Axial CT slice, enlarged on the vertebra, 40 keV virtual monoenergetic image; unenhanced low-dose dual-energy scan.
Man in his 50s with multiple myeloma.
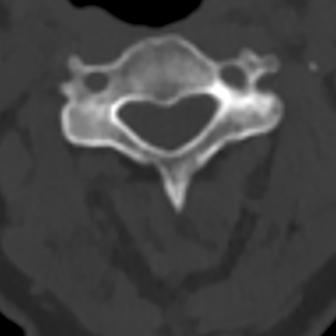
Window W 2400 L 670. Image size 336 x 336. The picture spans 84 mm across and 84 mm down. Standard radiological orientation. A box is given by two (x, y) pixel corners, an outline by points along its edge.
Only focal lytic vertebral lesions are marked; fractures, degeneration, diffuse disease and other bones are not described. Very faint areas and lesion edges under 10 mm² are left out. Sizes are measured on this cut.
Cervical spine.
Vertebra: (59, 34)-(280, 209).
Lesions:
No lytic lesion was outlined on this cut.